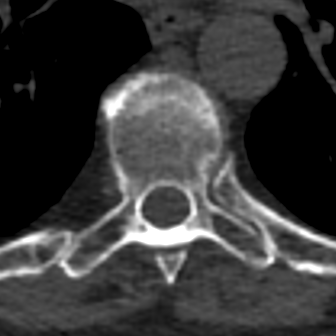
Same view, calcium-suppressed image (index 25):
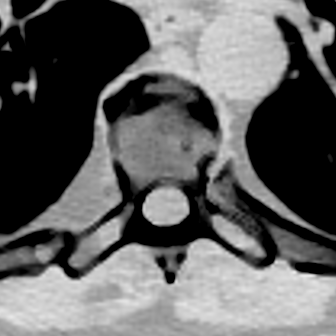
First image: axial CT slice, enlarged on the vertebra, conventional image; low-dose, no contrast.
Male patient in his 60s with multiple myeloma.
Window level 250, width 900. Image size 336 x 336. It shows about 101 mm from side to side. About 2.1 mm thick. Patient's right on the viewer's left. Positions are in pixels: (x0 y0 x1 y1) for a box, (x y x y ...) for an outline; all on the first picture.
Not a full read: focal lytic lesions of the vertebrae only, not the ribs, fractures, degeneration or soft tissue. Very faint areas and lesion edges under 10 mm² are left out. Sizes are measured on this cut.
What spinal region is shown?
The slice lies in the thoracic spine.
The slice cuts parts of T7 and T8.
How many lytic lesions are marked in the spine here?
No lytic lesion is recorded on this cut.